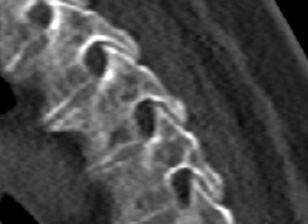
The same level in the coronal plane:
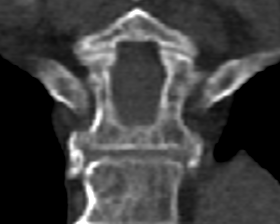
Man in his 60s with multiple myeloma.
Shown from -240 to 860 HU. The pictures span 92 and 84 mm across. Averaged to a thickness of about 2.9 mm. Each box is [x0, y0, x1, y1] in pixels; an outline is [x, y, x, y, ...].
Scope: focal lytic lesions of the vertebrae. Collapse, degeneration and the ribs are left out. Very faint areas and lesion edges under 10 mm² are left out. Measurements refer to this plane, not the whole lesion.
Two enlarged CT reformats of a vertebra, sagittal then coronal, conventional reconstruction; low-dose, no contrast.
Region: thoracic spine.
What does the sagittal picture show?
Osteolytic lesion, 7 by 5 mm, at [108, 126, 130, 144].
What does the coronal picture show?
Osteolytic lesion, 7 by 6 mm, at [164, 121, 183, 143].
Osteolytic lesion, 6 by 3 mm, at [158, 198, 168, 219].
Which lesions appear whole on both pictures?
Sagittal [108, 126, 130, 144] matches coronal [164, 121, 183, 143]; AP 7 mm, transverse 6 mm, craniocaudal 7 mm.